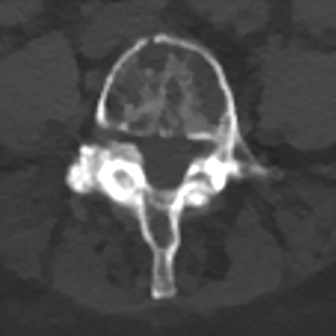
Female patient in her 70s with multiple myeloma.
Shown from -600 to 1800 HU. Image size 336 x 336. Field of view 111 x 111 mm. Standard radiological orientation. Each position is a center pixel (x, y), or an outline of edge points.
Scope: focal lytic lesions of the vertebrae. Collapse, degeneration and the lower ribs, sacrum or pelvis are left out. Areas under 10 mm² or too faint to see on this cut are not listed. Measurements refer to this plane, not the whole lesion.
Transverse CT image centered on the spine, 40 keV virtual monoenergetic image; low-dose, no contrast.
Region: lumbar spine.
Level: L4.
Findings:
[{"label": "lytic lesion", "size": "39 x 27 mm", "location": "seen as 5 separate areas, of which the first was measured, outline (149, 42) (197, 51) (211, 65) (218, 78) (218, 87) (224, 93) (224, 110) (217, 123) (208, 123) (207, 117) (199, 111) (200, 101) (192, 72) (173, 53) (168, 55) (164, 70) (136, 67) (141, 81) (138, 105) (125, 103) (117, 120) (107, 114) (107, 93) (113, 92) (116, 84) (136, 67) (137, 54), center (173, 97), center (139, 123), center (155, 86) and center (164, 118)"},
{"label": "lytic lesion", "size": "12 x 7 mm", "location": "center (159, 227)"}]